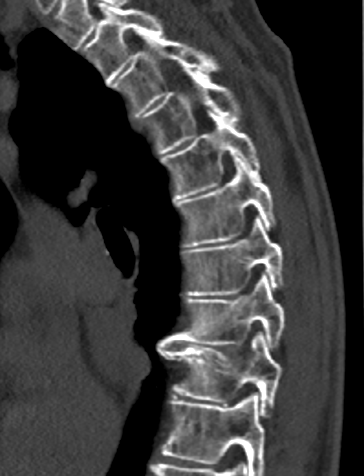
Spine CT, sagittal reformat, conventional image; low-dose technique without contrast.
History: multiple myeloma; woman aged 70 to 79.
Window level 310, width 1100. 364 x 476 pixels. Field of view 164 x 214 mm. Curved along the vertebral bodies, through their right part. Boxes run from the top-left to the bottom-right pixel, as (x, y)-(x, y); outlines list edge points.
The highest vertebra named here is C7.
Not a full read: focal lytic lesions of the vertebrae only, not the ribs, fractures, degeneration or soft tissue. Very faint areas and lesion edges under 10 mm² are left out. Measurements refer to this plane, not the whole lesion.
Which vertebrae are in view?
Levels shown: C7 to T11.
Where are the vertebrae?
C7: (35, 0)-(57, 14); T1: (55, 0)-(127, 49); T2: (82, 4)-(162, 83); T3: (112, 32)-(215, 116); T4: (143, 69)-(240, 153); T5: (161, 112)-(259, 198); T6: (176, 159)-(274, 246); T7: (182, 218)-(283, 294); T8: (159, 276)-(283, 346); T9: (157, 334)-(281, 413); T10: (163, 395)-(264, 475); T11: (150, 464)-(246, 475)
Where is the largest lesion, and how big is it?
16 x 8 mm lytic lesion, outline (160, 111) (165, 111) (171, 121) (178, 125) (180, 130) (180, 136) (172, 143) (167, 144) (165, 142) (163, 125) (156, 117) (156, 114).
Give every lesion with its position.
4 x 3 mm lytic lesion, at (187, 55)-(195, 62).
16 x 8 mm lytic lesion, outline (160, 111) (165, 111) (171, 121) (178, 125) (180, 130) (180, 136) (172, 143) (167, 144) (165, 142) (163, 125) (156, 117) (156, 114).
8 x 5 mm lytic lesion, in 2 parts (size of the first), (193, 155)-(204, 169) and (209, 153)-(217, 161).
7 x 4 mm lytic lesion, at (220, 331)-(235, 340).
10 x 6 mm lytic lesion, at (220, 380)-(235, 396).
9 x 5 mm lytic lesion, in 2 parts (size of the first), (229, 423)-(247, 434) and (207, 419)-(224, 435).